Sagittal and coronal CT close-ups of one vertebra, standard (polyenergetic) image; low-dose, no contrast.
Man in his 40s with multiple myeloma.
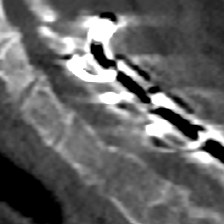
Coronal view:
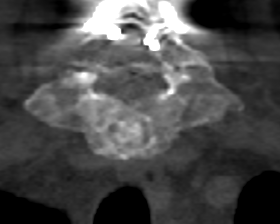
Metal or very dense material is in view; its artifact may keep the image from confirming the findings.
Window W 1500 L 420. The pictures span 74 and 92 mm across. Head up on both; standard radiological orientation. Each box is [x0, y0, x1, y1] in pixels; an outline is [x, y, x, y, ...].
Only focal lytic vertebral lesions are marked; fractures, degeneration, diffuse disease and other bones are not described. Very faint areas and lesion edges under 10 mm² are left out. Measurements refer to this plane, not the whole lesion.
Cervical and thoracic spine.
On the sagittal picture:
No focal lytic lesion is marked on this image.
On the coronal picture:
No focal lytic lesion is marked on this image.